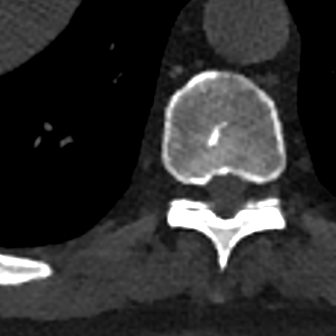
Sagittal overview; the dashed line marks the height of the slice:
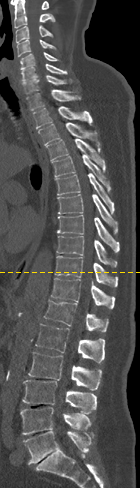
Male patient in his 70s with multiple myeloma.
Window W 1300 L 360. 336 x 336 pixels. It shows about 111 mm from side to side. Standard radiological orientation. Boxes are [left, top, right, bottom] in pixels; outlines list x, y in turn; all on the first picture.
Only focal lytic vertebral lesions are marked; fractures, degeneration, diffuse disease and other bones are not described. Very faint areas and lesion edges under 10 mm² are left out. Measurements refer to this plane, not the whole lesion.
Top picture: axial CT slice, enlarged on the vertebra, 40 keV virtual monoenergetic image; low-dose technique without contrast.
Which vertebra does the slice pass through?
The slice passes through T10.
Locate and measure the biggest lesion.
No lytic lesion is recorded on this cut.